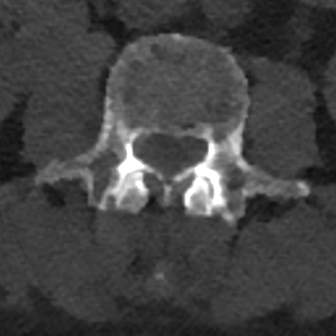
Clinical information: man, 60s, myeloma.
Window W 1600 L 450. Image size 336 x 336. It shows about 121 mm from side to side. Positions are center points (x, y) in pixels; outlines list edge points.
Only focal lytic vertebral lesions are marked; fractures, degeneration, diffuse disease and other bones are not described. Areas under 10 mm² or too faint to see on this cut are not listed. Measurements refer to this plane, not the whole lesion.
Axial CT slice, enlarged on the vertebra, virtual monoenergetic reconstruction at 40 keV; non-contrast, dual-layer spectral CT.
Region: lumbar spine.
Levels in the slice: L2 and L3.
Recorded lesions:
- 7 by 3 mm focal osteolytic lesion, at center (129, 94).
- 7 by 4 mm focal osteolytic lesion, at center (157, 51).